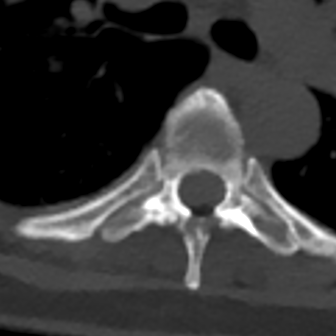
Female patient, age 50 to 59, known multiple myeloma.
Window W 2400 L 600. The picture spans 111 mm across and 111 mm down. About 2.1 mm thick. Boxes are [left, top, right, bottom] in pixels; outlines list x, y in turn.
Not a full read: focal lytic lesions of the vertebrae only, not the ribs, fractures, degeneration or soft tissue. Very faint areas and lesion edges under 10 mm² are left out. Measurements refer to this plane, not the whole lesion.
Axial CT of the spine, zoomed in, 40 keV virtual monoenergetic image; low-dose technique without contrast.
Thoracic spine.
Vertebra: [102, 153, 296, 255].
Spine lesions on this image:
No lytic lesion is recorded on this cut.